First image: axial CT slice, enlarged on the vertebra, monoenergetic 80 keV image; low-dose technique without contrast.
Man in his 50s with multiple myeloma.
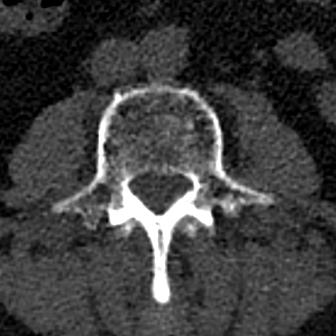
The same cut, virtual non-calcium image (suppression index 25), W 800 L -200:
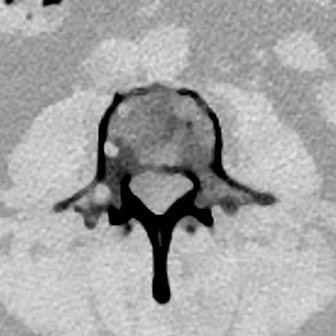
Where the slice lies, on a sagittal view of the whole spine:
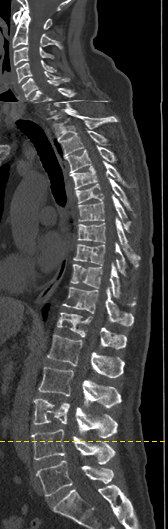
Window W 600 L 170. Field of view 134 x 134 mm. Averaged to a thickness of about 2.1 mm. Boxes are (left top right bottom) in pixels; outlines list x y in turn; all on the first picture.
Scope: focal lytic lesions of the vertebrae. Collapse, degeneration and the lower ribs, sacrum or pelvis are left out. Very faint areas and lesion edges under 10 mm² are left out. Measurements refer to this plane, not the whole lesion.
Level: L4.
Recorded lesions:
| Finding | Size | Location |
|---|---|---|
| lytic lesion | 0.7 x 0.5 cm | (104 140 117 155) |
| lytic lesion | 0.6 x 0.4 cm | (118 105 131 116) |
| lytic lesion | 0.9 x 0.6 cm | (154 149 175 163) |
| lytic lesion | 2.2 x 0.8 cm | outline (185 98 190 98 200 111 196 116 198 120 203 117 210 121 206 127 210 130 213 137 209 148 199 140 201 135 194 130 194 118 190 114 180 116 177 113 178 102 182 102) |